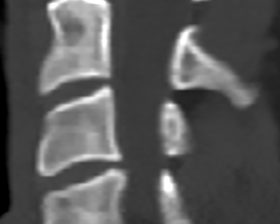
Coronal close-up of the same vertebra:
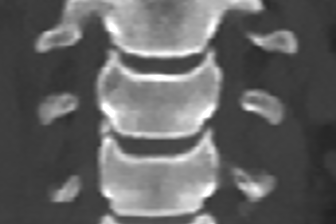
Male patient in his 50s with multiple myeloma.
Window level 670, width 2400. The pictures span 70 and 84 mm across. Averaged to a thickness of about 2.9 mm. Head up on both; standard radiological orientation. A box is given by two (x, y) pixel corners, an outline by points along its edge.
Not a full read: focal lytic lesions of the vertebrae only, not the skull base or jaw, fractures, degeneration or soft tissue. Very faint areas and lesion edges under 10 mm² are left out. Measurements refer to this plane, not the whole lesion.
Sagittal and coronal CT close-ups of one vertebra, monoenergetic 40 keV image; low-dose technique without contrast.
Region: cervical spine.
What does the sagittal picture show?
No focal lytic lesion is marked on this image.
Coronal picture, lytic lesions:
No lytic lesion is recorded on this cut.